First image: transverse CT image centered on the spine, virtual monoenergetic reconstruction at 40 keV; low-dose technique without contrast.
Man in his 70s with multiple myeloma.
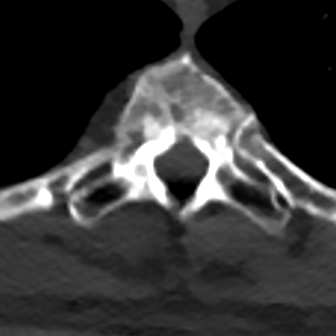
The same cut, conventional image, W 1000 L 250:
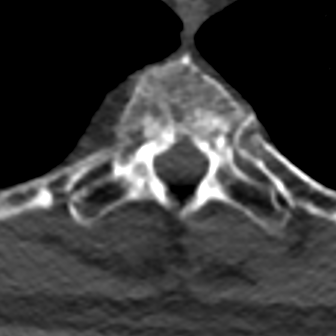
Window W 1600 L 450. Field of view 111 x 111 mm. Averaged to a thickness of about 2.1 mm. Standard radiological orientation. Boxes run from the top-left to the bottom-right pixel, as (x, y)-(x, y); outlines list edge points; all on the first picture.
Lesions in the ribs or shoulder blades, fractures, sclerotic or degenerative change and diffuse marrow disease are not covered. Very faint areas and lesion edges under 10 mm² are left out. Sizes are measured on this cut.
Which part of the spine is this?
Thoracic spine.
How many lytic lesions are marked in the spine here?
Two osteolytic lesions.
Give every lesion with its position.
10 by 6 mm osteolytic lesion, at (162, 70)-(187, 92).
8 by 4 mm osteolytic lesion, at (171, 102)-(184, 122).